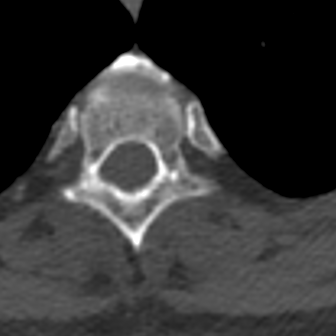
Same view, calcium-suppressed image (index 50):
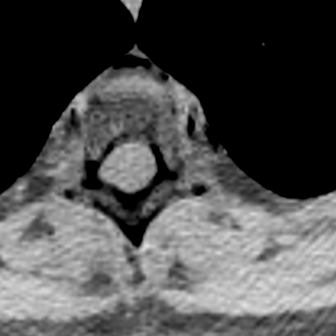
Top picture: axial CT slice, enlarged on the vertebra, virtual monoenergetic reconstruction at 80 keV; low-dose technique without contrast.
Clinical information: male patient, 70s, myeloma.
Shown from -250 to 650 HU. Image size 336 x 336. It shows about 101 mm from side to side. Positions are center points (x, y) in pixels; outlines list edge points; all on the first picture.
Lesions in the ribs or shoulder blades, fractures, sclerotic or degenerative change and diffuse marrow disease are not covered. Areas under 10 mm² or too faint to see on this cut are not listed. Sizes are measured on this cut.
Region: thoracic spine.
The slice cuts parts of T2 and T3.
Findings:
No lytic lesion was outlined on this cut.